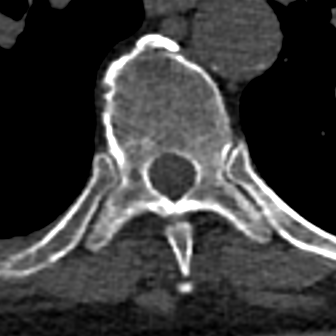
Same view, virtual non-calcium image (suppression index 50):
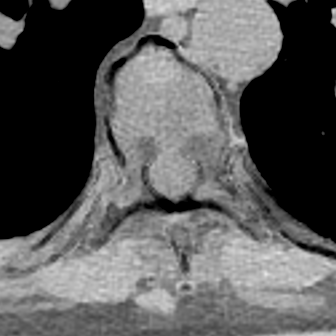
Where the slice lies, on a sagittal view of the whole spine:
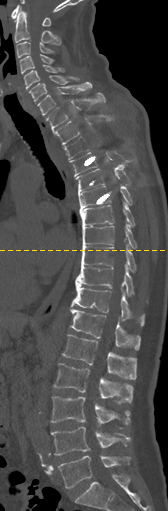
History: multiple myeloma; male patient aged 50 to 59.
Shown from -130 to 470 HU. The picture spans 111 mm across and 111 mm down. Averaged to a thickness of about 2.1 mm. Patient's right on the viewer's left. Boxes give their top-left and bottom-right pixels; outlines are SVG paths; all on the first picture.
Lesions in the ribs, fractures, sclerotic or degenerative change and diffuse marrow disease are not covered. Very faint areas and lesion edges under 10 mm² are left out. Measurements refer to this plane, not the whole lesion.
Top picture: spine CT, axial close-up, conventional reconstruction; unenhanced low-dose dual-energy scan.
Levels in the slice: T8 and T9.
T9 lies at x1=88 y1=35 x2=269 y2=248.
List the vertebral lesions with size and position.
15 x 11 mm focal osteolytic lesion, at x1=133 y1=48 x2=175 y2=82; about 50 HU inside.
Total: one focal osteolytic lesion.